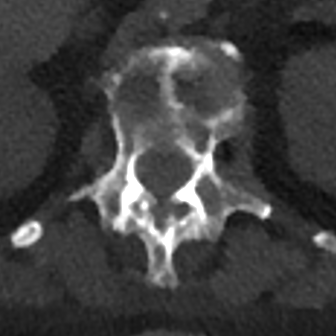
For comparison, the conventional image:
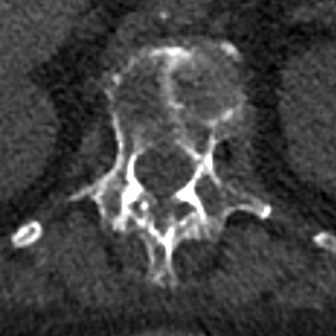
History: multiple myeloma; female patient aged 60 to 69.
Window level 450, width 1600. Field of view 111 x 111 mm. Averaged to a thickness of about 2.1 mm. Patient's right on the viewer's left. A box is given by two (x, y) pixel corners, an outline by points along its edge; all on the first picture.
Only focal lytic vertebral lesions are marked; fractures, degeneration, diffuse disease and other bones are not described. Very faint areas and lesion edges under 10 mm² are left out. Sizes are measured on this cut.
First image: axial CT of the spine, zoomed in, monoenergetic 40 keV image; low-dose, no contrast.
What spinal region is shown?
The slice lies in the thoracic and lumbar spine.
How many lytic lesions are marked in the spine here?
One osteolytic lesion.
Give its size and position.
1.4 x 1.1 cm osteolytic lesion, at (119, 71)-(159, 104).